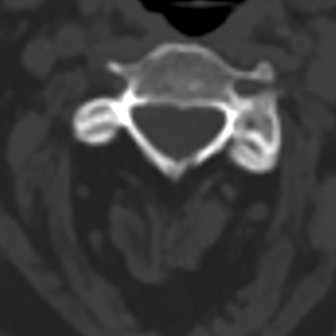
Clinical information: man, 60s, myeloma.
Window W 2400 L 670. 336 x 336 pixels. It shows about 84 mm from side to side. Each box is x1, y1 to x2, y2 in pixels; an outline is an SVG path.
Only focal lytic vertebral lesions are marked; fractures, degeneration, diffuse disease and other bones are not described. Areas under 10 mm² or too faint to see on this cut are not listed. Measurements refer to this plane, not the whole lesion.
Axial CT of the spine, zoomed in, 40 keV virtual monoenergetic image; low-dose, no contrast.
The slice lies in the cervical spine.
Lesions:
No lytic lesion was outlined on this cut.